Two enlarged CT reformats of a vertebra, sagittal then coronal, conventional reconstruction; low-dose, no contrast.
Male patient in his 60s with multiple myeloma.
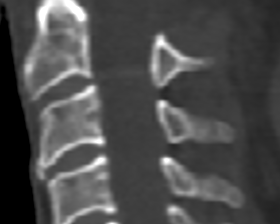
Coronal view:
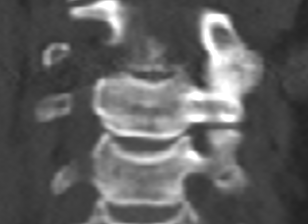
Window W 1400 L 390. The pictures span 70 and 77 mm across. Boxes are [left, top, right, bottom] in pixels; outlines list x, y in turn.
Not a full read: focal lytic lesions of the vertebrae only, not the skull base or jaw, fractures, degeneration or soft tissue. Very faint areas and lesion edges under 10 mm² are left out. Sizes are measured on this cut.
The pictures show the cervical spine.
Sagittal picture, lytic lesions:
No focal lytic lesion is marked on this image.
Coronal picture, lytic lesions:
No focal lytic lesion is marked on this image.